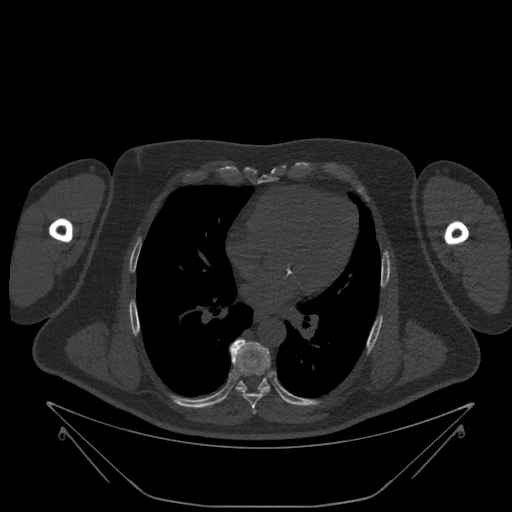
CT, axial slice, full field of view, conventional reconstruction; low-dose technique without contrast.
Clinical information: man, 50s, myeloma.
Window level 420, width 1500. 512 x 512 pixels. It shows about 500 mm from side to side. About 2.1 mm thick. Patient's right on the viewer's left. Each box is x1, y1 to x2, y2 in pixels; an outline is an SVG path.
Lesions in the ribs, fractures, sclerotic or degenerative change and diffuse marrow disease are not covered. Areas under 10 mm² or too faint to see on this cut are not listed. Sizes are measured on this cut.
Region: thoracic spine.
The slice cuts parts of T7 and T8.
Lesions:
No lytic lesion is recorded on this cut.